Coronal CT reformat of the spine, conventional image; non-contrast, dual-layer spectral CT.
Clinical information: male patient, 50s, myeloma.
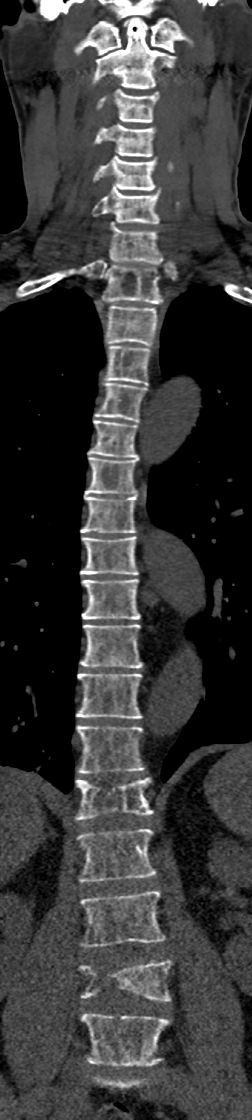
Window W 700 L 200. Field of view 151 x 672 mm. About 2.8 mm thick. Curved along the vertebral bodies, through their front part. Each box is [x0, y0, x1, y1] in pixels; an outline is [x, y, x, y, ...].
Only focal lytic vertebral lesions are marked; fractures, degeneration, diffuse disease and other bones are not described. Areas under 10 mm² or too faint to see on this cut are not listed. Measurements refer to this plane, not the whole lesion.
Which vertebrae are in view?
Vertebrae in view: C1 to L5.
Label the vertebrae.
C1: [76, 18, 183, 54]
C2: [95, 20, 175, 88]
C3: [98, 89, 158, 122]
C4: [96, 125, 155, 156]
C5: [93, 157, 172, 190]
C6: [92, 188, 158, 224]
C7: [109, 225, 163, 264]
T1: [102, 266, 161, 304]
T2: [105, 306, 157, 345]
T3: [105, 346, 149, 384]
T4: [95, 383, 146, 421]
T5: [89, 421, 137, 456]
T6: [86, 458, 136, 494]
T7: [81, 497, 135, 532]
T8: [80, 537, 138, 574]
T9: [81, 580, 140, 618]
T10: [81, 625, 141, 667]
T11: [76, 674, 141, 718]
T12: [76, 726, 144, 772]
L1: [75, 778, 152, 819]
L2: [78, 829, 155, 881]
L3: [81, 891, 165, 946]
L4: [80, 961, 170, 1000]
L5: [81, 1014, 169, 1066]
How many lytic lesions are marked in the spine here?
21 focal osteolytic lesions.
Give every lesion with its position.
- 0.5 x 0.3 cm focal osteolytic lesion, at [156, 57, 163, 62].
- 0.7 x 0.3 cm focal osteolytic lesion, at [141, 99, 151, 104].
- 0.7 x 0.3 cm focal osteolytic lesion, at [136, 211, 146, 216].
- 1.4 x 0.9 cm focal osteolytic lesion, at [121, 273, 135, 294].
- 1.0 x 0.6 cm focal osteolytic lesion, at [122, 352, 133, 366].
- 1.9 x 0.9 cm focal osteolytic lesion, in 2 parts (size of the first), [118, 388, 132, 417] and [107, 400, 112, 413].
- 1.5 x 1.0 cm focal osteolytic lesion, at [101, 465, 117, 488].
- 0.9 x 0.5 cm focal osteolytic lesion, at [118, 516, 126, 528].
- 0.9 x 0.3 cm focal osteolytic lesion, at [92, 554, 97, 567].
- 0.8 x 0.3 cm focal osteolytic lesion, at [106, 557, 111, 568].
- 0.6 x 0.4 cm focal osteolytic lesion, at [105, 595, 112, 605].
- 1.0 x 0.4 cm focal osteolytic lesion, at [99, 646, 106, 661].
- 0.7 x 0.4 cm focal osteolytic lesion, at [124, 644, 132, 652].
- 1.3 x 0.5 cm focal osteolytic lesion, in 2 parts (size of the first), [104, 692, 112, 713] and [89, 678, 94, 697].
- 1.9 x 0.4 cm focal osteolytic lesion, at [123, 684, 129, 714].
- 0.4 x 0.3 cm focal osteolytic lesion, at [133, 730, 138, 735].
- 1.4 x 0.9 cm focal osteolytic lesion, in 3 parts (size of the first), [124, 788, 140, 809], [107, 789, 121, 808] and [95, 790, 106, 809].
- 1.9 x 1.4 cm focal osteolytic lesion, in 2 parts (size of the first), [105, 915, 128, 941] and [89, 927, 99, 943].
- 0.6 x 0.2 cm focal osteolytic lesion, at [144, 912, 147, 920].
- 1.8 x 1.2 cm focal osteolytic lesion, in 3 parts (size of the first), [89, 973, 118, 993], [158, 978, 165, 996] and [138, 975, 143, 980].
- 0.6 x 0.4 cm focal osteolytic lesion, at [111, 1043, 117, 1051].